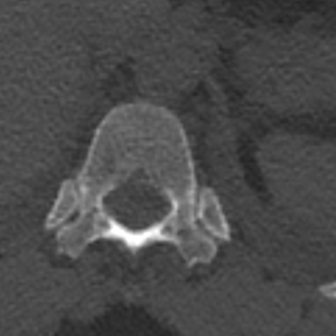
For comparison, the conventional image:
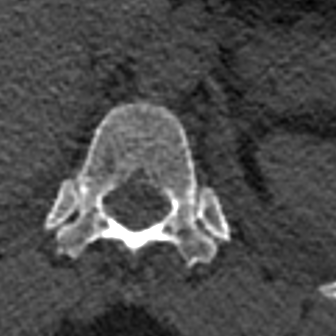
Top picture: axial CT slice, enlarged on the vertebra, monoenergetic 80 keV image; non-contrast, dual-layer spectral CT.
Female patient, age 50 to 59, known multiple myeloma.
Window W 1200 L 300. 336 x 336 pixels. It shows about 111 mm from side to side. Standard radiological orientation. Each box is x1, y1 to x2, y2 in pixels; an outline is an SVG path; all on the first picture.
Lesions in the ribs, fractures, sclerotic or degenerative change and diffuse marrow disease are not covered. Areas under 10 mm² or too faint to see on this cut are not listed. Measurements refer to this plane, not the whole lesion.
Thoracic spine.
Vertebra: x1=55 y1=101 x2=215 y2=265.
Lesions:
0.5 x 0.2 cm focal lytic lesion, at x1=105 y1=158 x2=112 y2=173.
Total: one focal lytic lesion.